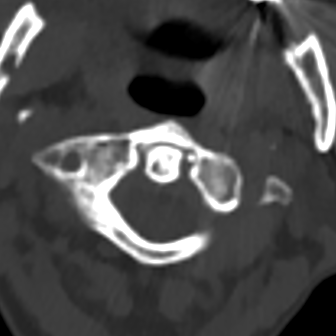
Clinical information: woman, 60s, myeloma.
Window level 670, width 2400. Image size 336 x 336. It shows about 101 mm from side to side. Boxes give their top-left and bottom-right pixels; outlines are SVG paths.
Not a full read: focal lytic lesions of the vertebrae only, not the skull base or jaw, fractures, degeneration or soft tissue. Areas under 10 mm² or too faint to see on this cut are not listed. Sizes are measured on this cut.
Axial CT of the spine, zoomed in, virtual monoenergetic reconstruction at 40 keV; unenhanced low-dose dual-energy scan.
Levels in the slice: C1 and C2.
Lesions:
No focal lytic lesion is marked on this image.